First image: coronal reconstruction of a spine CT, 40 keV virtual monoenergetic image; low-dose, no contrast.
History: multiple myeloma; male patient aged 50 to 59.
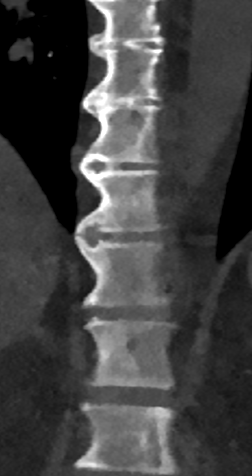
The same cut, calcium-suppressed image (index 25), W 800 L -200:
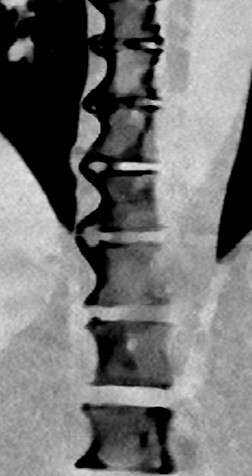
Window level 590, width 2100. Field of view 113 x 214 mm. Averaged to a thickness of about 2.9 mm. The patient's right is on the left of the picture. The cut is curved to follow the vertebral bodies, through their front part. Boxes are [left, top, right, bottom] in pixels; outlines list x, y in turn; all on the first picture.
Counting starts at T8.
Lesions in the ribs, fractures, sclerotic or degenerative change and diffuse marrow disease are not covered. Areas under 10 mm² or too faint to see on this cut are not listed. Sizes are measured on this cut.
Levels shown: T8 to L2.
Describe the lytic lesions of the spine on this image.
- Focal lytic lesion, 4 by 4 mm, at [131, 111, 139, 119].
- Focal lytic lesion, 6 by 4 mm, at [127, 338, 136, 351].
- Focal lytic lesion, 9 by 7 mm, at [145, 448, 160, 467].